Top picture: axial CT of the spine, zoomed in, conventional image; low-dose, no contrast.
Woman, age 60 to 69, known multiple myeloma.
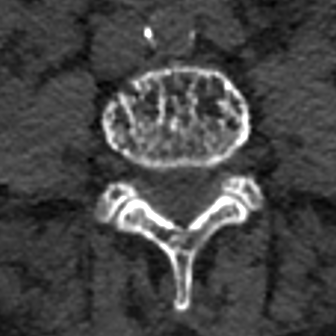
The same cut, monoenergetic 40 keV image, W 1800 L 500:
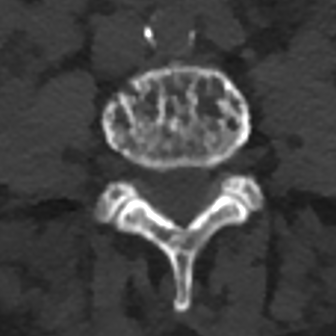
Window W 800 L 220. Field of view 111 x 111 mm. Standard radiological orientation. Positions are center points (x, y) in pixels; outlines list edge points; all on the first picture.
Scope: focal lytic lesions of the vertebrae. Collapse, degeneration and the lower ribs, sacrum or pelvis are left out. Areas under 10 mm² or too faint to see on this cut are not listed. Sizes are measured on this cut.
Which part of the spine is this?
The slice lies in the lumbar spine.
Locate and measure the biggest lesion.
Focal osteolytic lesion, 18 x 9 mm, seen as 8 separate areas, of which the first was measured, center (209, 104), center (180, 149), center (145, 103), center (175, 90), center (121, 117), center (169, 109), center (167, 133) and center (232, 124); mean about -30 HU.